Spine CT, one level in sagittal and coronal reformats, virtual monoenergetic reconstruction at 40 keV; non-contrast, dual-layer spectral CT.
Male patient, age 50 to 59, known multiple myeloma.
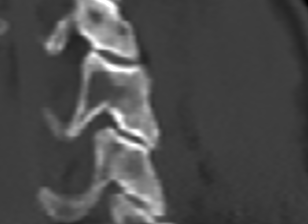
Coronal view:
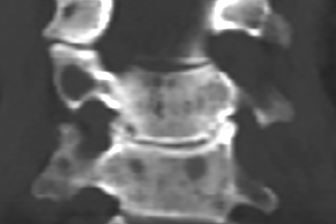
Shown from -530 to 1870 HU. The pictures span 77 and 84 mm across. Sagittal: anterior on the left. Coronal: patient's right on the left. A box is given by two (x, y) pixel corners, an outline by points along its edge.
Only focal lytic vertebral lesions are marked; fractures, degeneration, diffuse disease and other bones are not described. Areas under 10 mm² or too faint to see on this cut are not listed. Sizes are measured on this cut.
Cervical spine.
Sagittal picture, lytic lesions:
Focal osteolytic lesion, 1.0 x 0.8 cm, at (88, 71)-(118, 108).
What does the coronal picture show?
- Focal osteolytic lesion, 0.9 x 0.7 cm, at (61, 65)-(93, 100).
- Focal osteolytic lesion, 0.6 x 0.5 cm, at (186, 159)-(204, 177).
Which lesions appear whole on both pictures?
The lesion at (88, 71)-(118, 108) (sagittal) is the one at (61, 65)-(93, 100) (coronal): 8 mm front to back, 8 mm side to side, 9 mm tall.